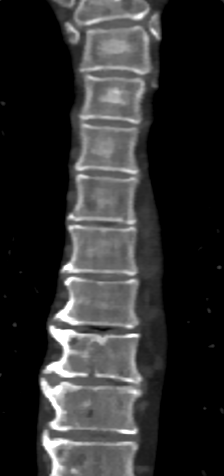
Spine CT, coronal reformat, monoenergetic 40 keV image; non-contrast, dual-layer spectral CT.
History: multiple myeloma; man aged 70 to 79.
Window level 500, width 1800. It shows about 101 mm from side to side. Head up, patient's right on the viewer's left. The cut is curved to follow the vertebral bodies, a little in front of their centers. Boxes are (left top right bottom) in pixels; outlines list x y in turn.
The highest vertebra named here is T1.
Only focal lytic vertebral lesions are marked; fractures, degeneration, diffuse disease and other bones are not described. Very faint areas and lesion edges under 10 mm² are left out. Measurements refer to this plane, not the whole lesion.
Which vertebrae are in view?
Vertebrae in view: T1 to T10.
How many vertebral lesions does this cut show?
Three focal osteolytic lesions.
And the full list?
Partly shown focal osteolytic lesion, at (123 0 132 9).
0.5 x 0.4 cm focal osteolytic lesion, at (86 201 95 210).
0.7 x 0.4 cm focal osteolytic lesion, at (71 454 85 464).